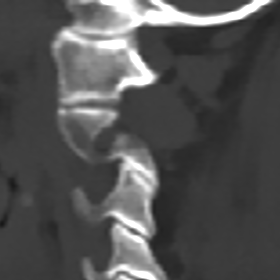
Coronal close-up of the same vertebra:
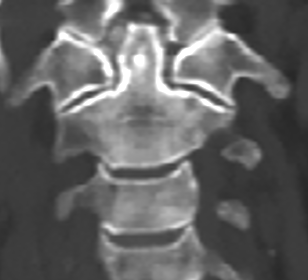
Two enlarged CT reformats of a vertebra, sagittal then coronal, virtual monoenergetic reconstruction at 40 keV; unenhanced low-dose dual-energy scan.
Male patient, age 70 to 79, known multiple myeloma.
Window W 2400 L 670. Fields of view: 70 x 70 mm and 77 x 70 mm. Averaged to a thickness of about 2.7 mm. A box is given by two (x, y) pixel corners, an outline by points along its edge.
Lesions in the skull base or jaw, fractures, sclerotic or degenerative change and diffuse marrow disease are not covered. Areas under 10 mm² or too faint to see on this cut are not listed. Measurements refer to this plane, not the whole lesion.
Region: cervical spine.
Centered on C2. Also in view: C1, C3 and C4.
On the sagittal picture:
8 mm focal osteolytic lesion, at (65, 120)-(90, 148).
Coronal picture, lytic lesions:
Focal osteolytic lesion, 7 mm, at (62, 123)-(88, 148).
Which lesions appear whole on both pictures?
The lesion at (65, 120)-(90, 148) (sagittal) is the one at (62, 123)-(88, 148) (coronal): 6 mm front to back, 7 mm side to side, 7 mm tall.